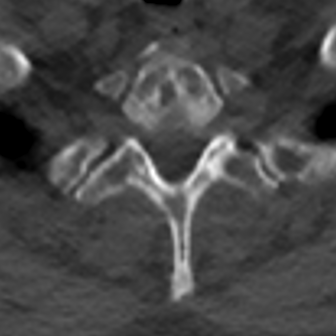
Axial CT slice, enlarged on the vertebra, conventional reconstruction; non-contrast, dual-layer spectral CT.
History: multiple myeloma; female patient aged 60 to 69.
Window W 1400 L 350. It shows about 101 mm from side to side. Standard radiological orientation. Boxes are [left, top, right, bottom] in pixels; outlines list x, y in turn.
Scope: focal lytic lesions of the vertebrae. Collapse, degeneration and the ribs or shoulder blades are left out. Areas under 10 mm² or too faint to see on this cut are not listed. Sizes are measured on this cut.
Region: thoracic spine.
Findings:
| Finding | Size | Location |
|---|---|---|
| lytic lesion | 1.1 x 0.8 cm | seen as 2 separate areas, of which the first was measured, outline [150, 74, 159, 74, 160, 83, 169, 84, 173, 88, 173, 95, 166, 102, 161, 100, 160, 83, 156, 83, 144, 95, 137, 93, 140, 83] and [182, 68, 199, 92] |